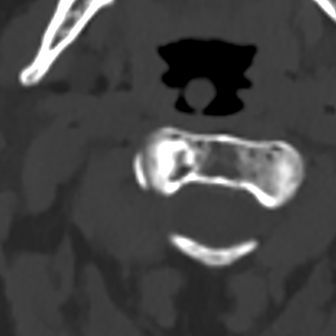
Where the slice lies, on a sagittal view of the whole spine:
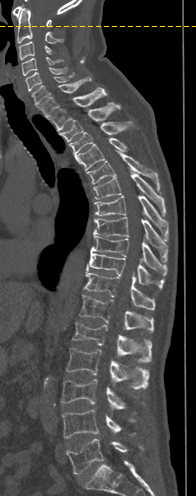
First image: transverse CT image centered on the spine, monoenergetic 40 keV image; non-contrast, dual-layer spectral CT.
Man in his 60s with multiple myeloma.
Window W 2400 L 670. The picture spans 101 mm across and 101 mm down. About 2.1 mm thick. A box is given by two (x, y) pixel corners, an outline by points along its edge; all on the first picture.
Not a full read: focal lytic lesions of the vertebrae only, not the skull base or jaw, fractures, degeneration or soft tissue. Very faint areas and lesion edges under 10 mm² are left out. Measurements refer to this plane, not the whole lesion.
The slice cuts parts of C1 and C2.
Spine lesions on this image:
- Focal osteolytic lesion, 12 by 10 mm, at (205, 142)-(239, 176).